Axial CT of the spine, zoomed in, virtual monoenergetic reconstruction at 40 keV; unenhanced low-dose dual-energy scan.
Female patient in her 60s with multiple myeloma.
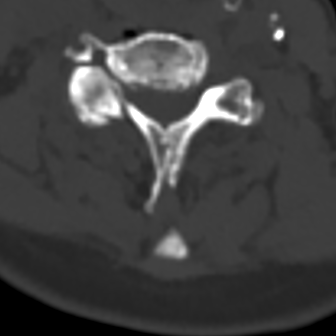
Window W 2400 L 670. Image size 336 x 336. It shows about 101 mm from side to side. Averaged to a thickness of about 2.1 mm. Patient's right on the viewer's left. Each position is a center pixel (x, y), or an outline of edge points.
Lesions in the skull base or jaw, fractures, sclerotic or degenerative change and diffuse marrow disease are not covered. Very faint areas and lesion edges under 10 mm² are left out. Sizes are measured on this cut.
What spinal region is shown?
Region: cervical spine.
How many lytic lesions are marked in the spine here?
One osteolytic lesion.
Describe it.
- Osteolytic lesion, 7 mm, at center (167, 46).